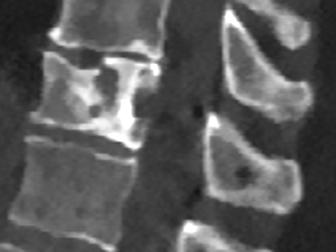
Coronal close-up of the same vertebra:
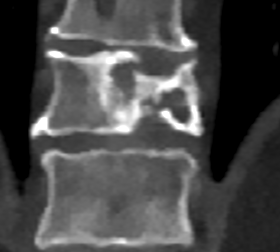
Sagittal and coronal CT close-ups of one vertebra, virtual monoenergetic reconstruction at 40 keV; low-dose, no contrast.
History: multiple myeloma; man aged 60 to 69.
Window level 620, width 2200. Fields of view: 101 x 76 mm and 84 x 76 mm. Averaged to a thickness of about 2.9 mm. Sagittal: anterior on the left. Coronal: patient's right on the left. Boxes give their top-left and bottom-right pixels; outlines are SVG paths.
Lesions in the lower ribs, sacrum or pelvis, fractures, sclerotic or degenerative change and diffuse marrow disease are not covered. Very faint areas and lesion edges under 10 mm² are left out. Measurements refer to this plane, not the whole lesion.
Thoracic spine.
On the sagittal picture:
- Osteolytic lesion, 12 x 6 mm, at x1=96 y1=69 x2=117 y2=107.
- Osteolytic lesion, 4 x 3 mm, at x1=135 y1=104 x2=148 y2=115.
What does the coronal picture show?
Osteolytic lesion, partly visible, at x1=95 y1=0 x2=115 y2=20.
Osteolytic lesion, 11 x 8 mm, at x1=110 y1=64 x2=136 y2=100.
Osteolytic lesion, 10 x 8 mm, outline M175 90L183 92V100L176 102L187 107V117L184 120H179L170 107L157 106L165 99L164 94Z.
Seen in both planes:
The lesion at x1=96 y1=69 x2=117 y2=107 (sagittal) is the one at x1=110 y1=64 x2=136 y2=100 (coronal): 6 mm front to back, 8 mm side to side, 12 mm tall.
The lesion at x1=135 y1=104 x2=148 y2=115 (sagittal) is the one at x1=157 y1=90 x2=187 y2=120 (coronal): 4 mm front to back, 9 mm side to side, 9 mm tall.